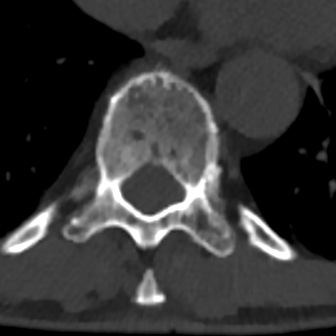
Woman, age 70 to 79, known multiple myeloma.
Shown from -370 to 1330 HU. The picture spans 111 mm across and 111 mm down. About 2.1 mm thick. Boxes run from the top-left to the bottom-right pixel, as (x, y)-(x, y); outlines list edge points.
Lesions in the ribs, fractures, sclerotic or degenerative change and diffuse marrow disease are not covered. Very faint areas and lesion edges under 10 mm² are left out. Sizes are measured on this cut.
Axial CT of the spine, zoomed in, virtual monoenergetic reconstruction at 40 keV; non-contrast, dual-layer spectral CT.
The slice lies in the thoracic spine.
The vertebra's cross-section is at (63, 70)-(232, 254).
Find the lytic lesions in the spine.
Osteolytic lesion, 8 by 6 mm, at (128, 88)-(150, 106).